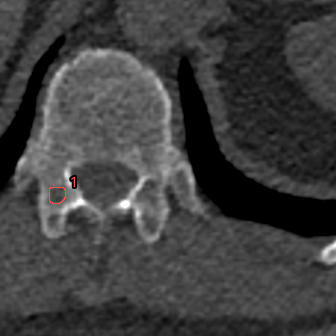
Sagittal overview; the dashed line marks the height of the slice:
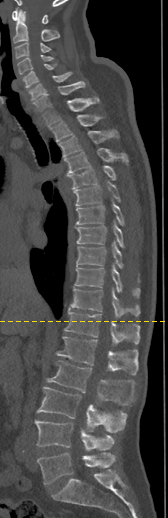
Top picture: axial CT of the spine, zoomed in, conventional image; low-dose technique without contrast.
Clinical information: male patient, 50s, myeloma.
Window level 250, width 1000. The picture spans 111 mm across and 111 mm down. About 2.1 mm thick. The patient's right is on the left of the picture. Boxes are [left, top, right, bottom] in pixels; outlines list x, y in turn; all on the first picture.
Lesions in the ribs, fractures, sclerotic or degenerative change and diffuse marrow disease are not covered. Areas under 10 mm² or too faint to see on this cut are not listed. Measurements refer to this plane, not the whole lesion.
This is T12.
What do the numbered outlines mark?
1. 6 x 5 mm focal osteolytic lesion, at [50, 188, 64, 202].